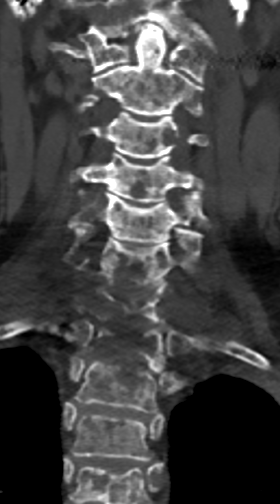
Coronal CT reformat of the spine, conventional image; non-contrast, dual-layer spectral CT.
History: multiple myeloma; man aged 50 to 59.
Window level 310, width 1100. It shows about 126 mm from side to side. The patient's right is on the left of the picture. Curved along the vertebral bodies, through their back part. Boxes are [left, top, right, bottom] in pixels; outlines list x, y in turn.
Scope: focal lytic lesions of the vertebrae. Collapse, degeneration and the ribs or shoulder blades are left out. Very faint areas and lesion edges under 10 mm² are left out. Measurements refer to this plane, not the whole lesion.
Levels shown: C1 to T4.
Recorded lesions:
| Label | Size on this cut | Position |
|---|---|---|
| lytic lesion | 6 mm | in 2 parts (size of the first), [134, 85, 147, 94] and [154, 77, 162, 92] |
| lytic lesion | 9 mm | [172, 74, 183, 93] |
| lytic lesion | 8 mm, attenuation near 70 HU | [163, 129, 177, 145] |
| lytic lesion | 7 mm | [131, 182, 144, 197] |
| lytic lesion | 68 mm, attenuation near 20 HU | in 5 parts (size of the first), outline [118, 254, 125, 255, 129, 265, 142, 264, 145, 276, 133, 279, 138, 286, 155, 289, 139, 311, 155, 324, 143, 335, 155, 338, 156, 350, 154, 355, 144, 350, 137, 353, 149, 368, 137, 368, 142, 383, 134, 390, 136, 402, 127, 405, 120, 401, 128, 396, 128, 388, 118, 377, 118, 365, 93, 359, 85, 367, 82, 356, 94, 336, 90, 321, 77, 319, 70, 324, 71, 332, 62, 332, 40, 314, 90, 292, 90, 285, 114, 301, 105, 286, 113, 284], outline [41, 341, 46, 341, 46, 343, 52, 347, 62, 347, 65, 343, 81, 341, 84, 349, 73, 354, 71, 360, 63, 364, 68, 367, 65, 374, 56, 374, 42, 357, 36, 353, 36, 351, 43, 348, 43, 343], [157, 251, 167, 267], [94, 382, 106, 389] and [79, 325, 88, 334] |
| lytic lesion | 8 mm | [83, 415, 96, 430] |
| lytic lesion | 13 mm, attenuation near 100 HU | in 2 parts (size of the first), [81, 471, 108, 490] and [111, 484, 123, 491] |